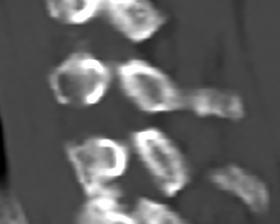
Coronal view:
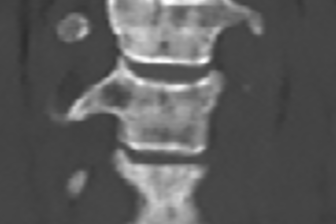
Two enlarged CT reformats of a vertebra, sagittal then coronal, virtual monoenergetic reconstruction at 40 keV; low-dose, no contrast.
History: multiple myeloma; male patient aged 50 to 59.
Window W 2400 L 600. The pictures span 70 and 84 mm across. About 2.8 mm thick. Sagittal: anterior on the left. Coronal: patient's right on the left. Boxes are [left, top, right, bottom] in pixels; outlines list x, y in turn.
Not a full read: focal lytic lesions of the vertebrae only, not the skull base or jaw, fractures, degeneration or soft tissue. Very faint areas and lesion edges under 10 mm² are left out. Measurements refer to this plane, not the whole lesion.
Region: cervical spine.
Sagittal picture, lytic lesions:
Osteolytic lesion, 5 x 3 mm, at [58, 76, 68, 95].
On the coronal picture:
- Osteolytic lesion, 7 x 5 mm, outline [108, 86, 129, 92, 130, 97, 121, 105, 111, 105, 102, 96, 102, 91].
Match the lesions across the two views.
The lesion at [58, 76, 68, 95] (sagittal) is the one at [102, 86, 130, 105] (coronal): 3 mm front to back, 7 mm side to side, 5 mm tall.